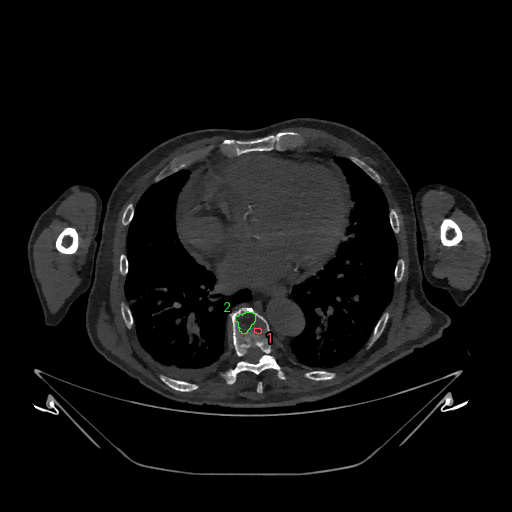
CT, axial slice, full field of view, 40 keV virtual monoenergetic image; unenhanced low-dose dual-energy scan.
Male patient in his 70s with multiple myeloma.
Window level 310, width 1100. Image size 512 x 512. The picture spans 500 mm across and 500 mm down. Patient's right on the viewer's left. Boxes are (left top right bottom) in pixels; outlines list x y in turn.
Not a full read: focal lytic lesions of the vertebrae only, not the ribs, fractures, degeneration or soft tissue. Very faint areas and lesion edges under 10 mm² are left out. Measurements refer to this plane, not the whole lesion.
The slice lies in the thoracic spine.
The slice cuts parts of T8 and T9.
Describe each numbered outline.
1. Focal osteolytic lesion, 6 x 4 mm, at (255 329 260 332).
2. Focal osteolytic lesion, 21 x 17 mm, at (236 313 254 332).